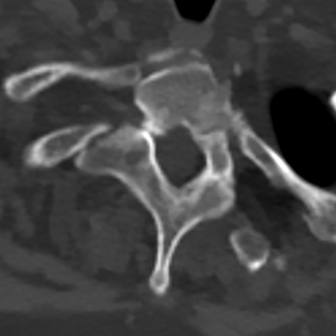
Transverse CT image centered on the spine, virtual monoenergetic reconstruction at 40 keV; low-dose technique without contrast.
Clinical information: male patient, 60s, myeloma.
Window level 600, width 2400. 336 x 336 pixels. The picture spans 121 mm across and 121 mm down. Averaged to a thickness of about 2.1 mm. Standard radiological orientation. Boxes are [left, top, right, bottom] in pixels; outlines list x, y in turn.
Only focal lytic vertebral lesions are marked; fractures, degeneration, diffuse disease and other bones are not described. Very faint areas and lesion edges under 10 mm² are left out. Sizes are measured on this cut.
The slice lies in the thoracic spine.
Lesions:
6 x 4 mm lytic lesion, at [126, 151, 141, 164].
Summary: one lytic lesion.